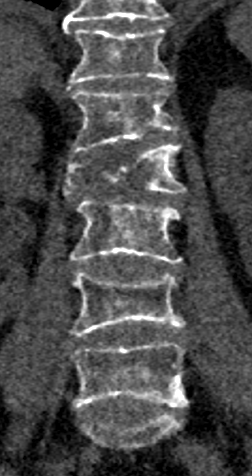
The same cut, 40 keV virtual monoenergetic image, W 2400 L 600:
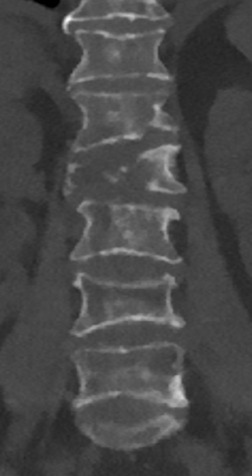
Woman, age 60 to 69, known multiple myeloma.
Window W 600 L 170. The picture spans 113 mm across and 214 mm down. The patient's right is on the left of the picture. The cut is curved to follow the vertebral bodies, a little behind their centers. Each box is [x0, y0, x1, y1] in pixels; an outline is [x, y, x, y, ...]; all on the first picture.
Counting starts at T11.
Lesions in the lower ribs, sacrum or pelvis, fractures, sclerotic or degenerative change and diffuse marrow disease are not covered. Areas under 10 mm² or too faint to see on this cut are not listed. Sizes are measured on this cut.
Top picture: coronal CT reformat of the spine, standard (polyenergetic) image; unenhanced low-dose dual-energy scan.
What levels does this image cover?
Vertebrae in view: T11 to L5.
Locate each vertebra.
T11: [64, 0, 168, 27]
T12: [71, 29, 171, 81]
L1: [73, 91, 176, 151]
L2: [122, 145, 184, 192]
L3: [71, 200, 180, 262]
L4: [72, 274, 184, 335]
L5: [75, 343, 187, 406]
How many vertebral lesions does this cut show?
Four osteolytic lesions.
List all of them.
- Osteolytic lesion, 4 x 3 mm, at [138, 3, 144, 12].
- Osteolytic lesion, 13 x 9 mm, seen as 2 separate areas, of which the first was measured, [90, 205, 110, 231] and [90, 234, 100, 250].
- Osteolytic lesion, 8 x 6 mm, at [151, 291, 164, 306].
- Osteolytic lesion, 14 x 11 mm, at [149, 351, 176, 374].